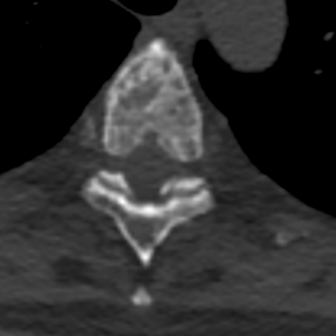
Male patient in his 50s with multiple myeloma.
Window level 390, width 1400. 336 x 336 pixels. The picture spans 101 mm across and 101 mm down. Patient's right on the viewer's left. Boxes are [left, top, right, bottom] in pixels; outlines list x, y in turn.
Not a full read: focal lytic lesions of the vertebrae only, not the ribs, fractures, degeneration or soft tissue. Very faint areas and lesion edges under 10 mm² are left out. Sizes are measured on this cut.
Transverse CT image centered on the spine, conventional reconstruction; low-dose, no contrast.
The slice lies in the thoracic spine.
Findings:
- 12 mm focal lytic lesion, at [121, 87, 156, 108].